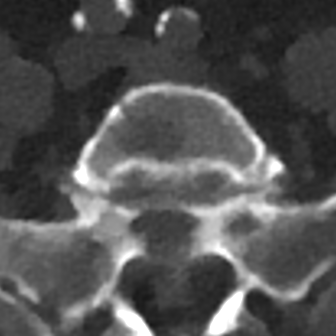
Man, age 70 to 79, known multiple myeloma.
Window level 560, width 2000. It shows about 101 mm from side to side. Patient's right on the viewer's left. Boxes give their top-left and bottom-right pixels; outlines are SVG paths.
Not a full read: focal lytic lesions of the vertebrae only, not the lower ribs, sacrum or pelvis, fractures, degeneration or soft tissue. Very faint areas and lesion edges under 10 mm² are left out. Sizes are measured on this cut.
Transverse CT image centered on the spine, monoenergetic 40 keV image; low-dose technique without contrast.
Region: lumbar spine.
Vertebra: x1=71 y1=83 x2=284 y2=192.
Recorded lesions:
20 x 12 mm lytic lesion, at x1=116 y1=116 x2=182 y2=160.